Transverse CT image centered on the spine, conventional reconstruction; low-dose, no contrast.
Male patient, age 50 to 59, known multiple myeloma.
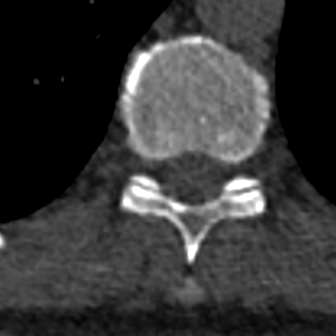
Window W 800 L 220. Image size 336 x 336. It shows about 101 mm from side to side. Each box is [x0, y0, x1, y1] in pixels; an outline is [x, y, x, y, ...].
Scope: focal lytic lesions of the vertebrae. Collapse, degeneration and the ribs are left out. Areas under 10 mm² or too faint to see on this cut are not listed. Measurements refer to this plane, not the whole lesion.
Thoracic spine.
Findings:
No lytic lesion is recorded on this cut.